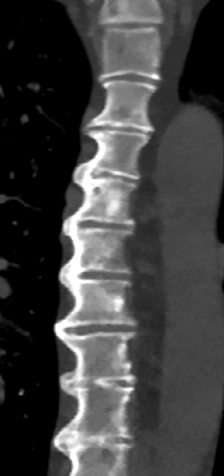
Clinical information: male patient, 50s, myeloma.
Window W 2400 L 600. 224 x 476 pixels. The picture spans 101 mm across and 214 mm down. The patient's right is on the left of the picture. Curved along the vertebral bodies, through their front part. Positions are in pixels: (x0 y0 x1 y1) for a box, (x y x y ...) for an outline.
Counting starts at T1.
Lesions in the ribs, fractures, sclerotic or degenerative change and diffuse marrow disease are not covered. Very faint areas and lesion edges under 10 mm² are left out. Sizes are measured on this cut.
Coronal CT reformat of the spine, 40 keV virtual monoenergetic image; low-dose, no contrast.
Levels shown: T1 to T10.
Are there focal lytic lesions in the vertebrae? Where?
Focal lytic lesion, partly visible, at (109 0 116 14).
Focal lytic lesion, 7 by 6 mm, at (116 106 129 118).
Focal lytic lesion, 4 by 4 mm, at (102 449 110 457).